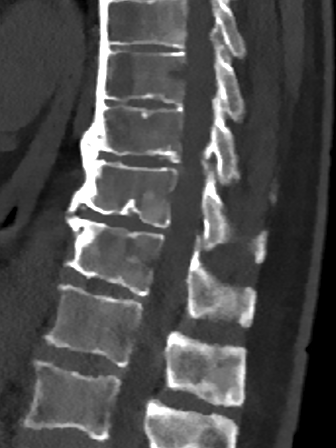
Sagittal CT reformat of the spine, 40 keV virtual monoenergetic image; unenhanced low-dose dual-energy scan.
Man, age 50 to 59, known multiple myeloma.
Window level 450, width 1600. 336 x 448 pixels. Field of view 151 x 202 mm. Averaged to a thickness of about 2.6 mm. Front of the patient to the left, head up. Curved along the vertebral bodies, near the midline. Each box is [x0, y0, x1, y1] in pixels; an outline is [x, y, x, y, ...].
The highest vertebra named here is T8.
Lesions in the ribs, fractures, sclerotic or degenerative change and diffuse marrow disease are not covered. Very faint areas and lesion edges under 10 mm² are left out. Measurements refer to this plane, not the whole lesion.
Vertebrae in view: T8 to L2.
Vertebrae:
T8: [100, 0, 245, 56]; T9: [96, 41, 244, 119]; T10: [84, 98, 237, 183]; T11: [69, 139, 264, 260]; T12: [65, 217, 254, 325]; L1: [45, 286, 244, 405]; L2: [24, 362, 237, 447]
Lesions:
[{"label": "focal lytic lesion", "size": "20 x 14 mm", "location": "[108, 1, 138, 40]"},
{"label": "focal lytic lesion", "size": "20 x 12 mm", "location": "[106, 53, 133, 96]"},
{"label": "focal lytic lesion", "size": "partly shown", "location": "[214, 439, 225, 447]"}]